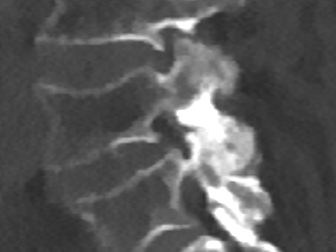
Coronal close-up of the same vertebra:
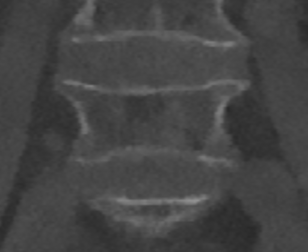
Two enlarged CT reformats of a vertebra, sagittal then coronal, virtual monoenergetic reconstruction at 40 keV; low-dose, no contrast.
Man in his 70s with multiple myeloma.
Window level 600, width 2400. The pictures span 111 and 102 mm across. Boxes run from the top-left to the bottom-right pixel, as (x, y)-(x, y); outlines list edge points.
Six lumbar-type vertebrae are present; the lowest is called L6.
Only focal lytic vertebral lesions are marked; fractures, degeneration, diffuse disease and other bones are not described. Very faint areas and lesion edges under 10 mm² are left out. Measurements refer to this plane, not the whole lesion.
Lumbar spine.
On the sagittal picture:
Lytic lesion, partly visible, at (56, 0)-(137, 34). Lytic lesion, 35 x 16 mm, outline (138, 76) (149, 77) (157, 83) (155, 98) (140, 106) (143, 113) (130, 126) (121, 131) (105, 132) (97, 127) (81, 138) (67, 137) (67, 128) (61, 124) (62, 111) (72, 107) (63, 103) (67, 97) (73, 103) (88, 96) (98, 99).
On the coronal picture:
Lytic lesion, partly visible, seen as 2 separate areas, (93, 0)-(151, 31) and (158, 0)-(212, 25). 26 x 16 mm lytic lesion, outline (127, 96) (137, 98) (159, 96) (163, 108) (160, 114) (153, 116) (151, 120) (139, 122) (134, 119) (131, 128) (136, 136) (132, 144) (112, 145) (105, 141) (87, 115) (94, 99) (104, 99) (107, 119) (119, 129) (128, 122).
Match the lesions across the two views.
Sagittal (61, 76)-(157, 138) matches coronal (87, 96)-(163, 145); AP 32 mm, transverse 25 mm, craniocaudal 21 mm.